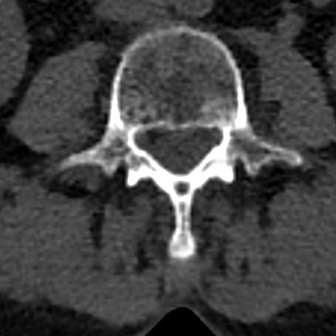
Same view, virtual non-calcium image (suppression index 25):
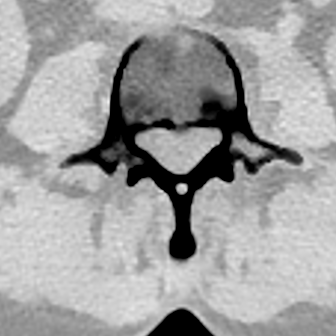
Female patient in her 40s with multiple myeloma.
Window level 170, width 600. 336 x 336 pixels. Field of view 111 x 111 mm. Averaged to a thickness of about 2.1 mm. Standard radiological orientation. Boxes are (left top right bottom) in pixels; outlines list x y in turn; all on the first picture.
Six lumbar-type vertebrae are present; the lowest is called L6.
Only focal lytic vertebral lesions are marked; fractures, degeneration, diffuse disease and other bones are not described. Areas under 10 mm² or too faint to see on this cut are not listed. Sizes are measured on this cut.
First image: transverse CT image centered on the spine, 80 keV virtual monoenergetic image; unenhanced low-dose dual-energy scan.
Region: lumbar spine.
Vertebra: (62 27 302 259).
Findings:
5 x 4 mm focal osteolytic lesion, at (179 34 190 49). 7 x 4 mm focal osteolytic lesion, at (217 80 234 94).
In all, two focal osteolytic lesions on this image.